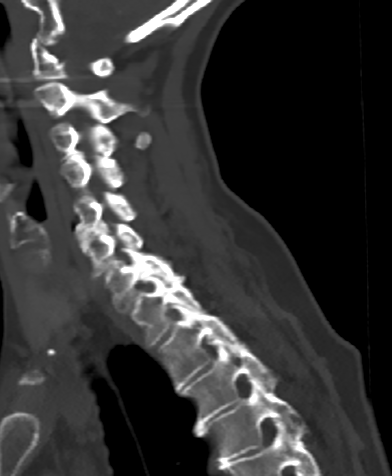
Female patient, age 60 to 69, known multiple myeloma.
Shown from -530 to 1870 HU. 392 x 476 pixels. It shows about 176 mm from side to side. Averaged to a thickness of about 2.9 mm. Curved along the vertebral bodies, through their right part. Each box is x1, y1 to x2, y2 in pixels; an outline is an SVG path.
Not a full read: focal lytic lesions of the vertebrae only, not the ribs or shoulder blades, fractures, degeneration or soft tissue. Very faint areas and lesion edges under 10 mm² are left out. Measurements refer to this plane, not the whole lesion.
Sagittal CT reformat of the spine, monoenergetic 40 keV image; low-dose technique without contrast.
Levels shown: C1 to T5.
Recorded lesions:
- 5 x 4 mm lytic lesion, at x1=91 y1=240 x2=101 y2=250.